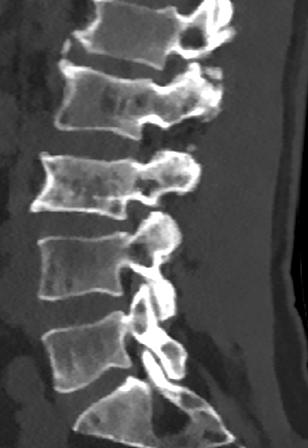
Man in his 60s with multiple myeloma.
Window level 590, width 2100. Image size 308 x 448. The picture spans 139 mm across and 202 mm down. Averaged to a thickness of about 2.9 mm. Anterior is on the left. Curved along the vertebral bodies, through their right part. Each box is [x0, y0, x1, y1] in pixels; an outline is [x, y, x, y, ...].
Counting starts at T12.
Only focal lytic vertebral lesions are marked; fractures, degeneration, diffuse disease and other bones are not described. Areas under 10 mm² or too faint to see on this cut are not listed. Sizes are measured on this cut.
Sagittal CT reformat of the spine, 40 keV virtual monoenergetic image; non-contrast, dual-layer spectral CT.
The image shows T12 to L5.
Recorded lesions:
[{"label": "osteolytic lesion", "size": "10 mm", "location": "[181, 28, 203, 45]"},
{"label": "osteolytic lesion", "size": "13 mm", "location": "seen as 2 separate areas, of which the first was measured, [101, 88, 119, 113] and [135, 95, 146, 106]"},
{"label": "osteolytic lesion", "size": "14 mm", "location": "outline [97, 177, 101, 182, 102, 188, 109, 190, 108, 193, 100, 195, 96, 192, 91, 196, 95, 201, 95, 205, 86, 206, 85, 192, 88, 186, 98, 186, 96, 182]"},
{"label": "osteolytic lesion", "size": "4 mm", "location": "[111, 204, 119, 212]"},
{"label": "osteolytic lesion", "size": "8 mm", "location": "[138, 181, 156, 194]"}]